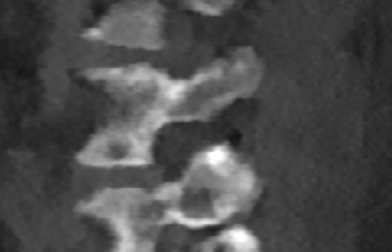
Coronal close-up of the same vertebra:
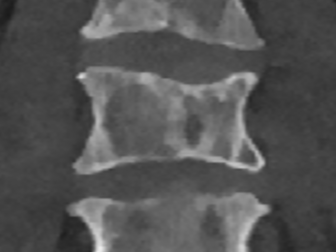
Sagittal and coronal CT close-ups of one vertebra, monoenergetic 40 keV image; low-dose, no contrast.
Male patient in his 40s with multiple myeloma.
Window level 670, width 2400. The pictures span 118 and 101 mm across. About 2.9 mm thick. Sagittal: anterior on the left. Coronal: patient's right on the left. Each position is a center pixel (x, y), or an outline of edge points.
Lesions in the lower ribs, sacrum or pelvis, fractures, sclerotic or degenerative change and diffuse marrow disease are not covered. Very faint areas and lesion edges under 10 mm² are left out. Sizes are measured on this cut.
Region: lumbar spine.
The pictures are centered on L4. Neighbors in view: L3 and L5.
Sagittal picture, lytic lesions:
6 mm focal osteolytic lesion, at center (118, 149). 6 mm focal osteolytic lesion, at center (154, 208). 8 mm focal osteolytic lesion, at center (197, 196).
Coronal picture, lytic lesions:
Partly visible focal osteolytic lesion, at center (198, 15). 8 mm focal osteolytic lesion, at center (193, 128). Focal osteolytic lesion, 11 mm, outline (206, 91) (211, 91) (220, 102) (234, 101) (235, 106) (229, 118) (226, 118) (224, 108) (210, 106) (208, 98) (204, 95). 6 mm focal osteolytic lesion, at center (246, 153). 8 mm focal osteolytic lesion, at center (139, 222). 11 mm focal osteolytic lesion, at center (211, 222).
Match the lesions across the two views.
Sagittal center (118, 149) matches coronal center (246, 153); AP 6 mm, transverse 5 mm, craniocaudal 6 mm.